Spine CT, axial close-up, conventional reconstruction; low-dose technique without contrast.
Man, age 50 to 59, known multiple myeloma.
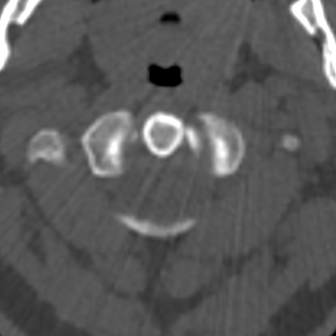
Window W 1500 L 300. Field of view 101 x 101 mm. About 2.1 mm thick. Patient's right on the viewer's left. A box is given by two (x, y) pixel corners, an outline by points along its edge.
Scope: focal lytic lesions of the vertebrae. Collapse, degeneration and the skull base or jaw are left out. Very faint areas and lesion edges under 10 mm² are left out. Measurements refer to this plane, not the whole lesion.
Levels in the slice: C1 and C2.
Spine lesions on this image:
No lytic lesion is recorded on this cut.